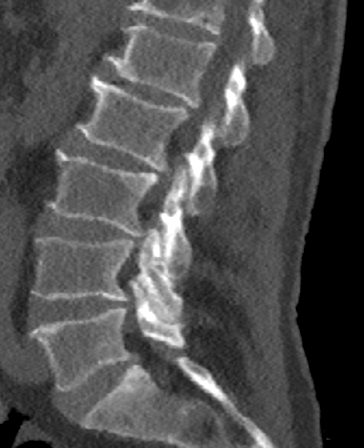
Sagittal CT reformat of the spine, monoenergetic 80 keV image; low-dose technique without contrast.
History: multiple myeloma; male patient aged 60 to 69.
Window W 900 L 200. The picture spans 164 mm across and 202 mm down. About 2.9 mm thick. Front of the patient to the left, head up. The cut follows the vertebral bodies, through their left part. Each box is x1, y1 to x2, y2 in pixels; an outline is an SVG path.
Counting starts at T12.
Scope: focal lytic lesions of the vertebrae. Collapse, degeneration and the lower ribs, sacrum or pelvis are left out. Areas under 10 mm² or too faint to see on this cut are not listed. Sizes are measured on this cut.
Vertebrae in view: T12 to L5.
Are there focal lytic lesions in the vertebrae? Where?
Osteolytic lesion, partly shown, at x1=151 y1=0 x2=180 y2=12. 6 by 5 mm osteolytic lesion, at x1=138 y1=121 x2=151 y2=132.
Total: two osteolytic lesions.